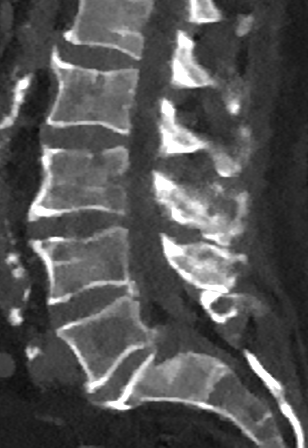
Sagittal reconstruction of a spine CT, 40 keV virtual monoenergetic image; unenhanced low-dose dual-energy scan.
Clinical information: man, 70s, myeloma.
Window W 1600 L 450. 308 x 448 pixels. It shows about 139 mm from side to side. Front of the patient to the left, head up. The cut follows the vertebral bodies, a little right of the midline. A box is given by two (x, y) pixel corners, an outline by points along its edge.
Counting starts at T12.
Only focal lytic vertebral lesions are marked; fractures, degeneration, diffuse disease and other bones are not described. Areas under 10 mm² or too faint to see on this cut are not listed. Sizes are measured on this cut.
Vertebrae in view: T12 to L5.
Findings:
Focal lytic lesion, 5 by 3 mm, at (72, 93)-(81, 101). Focal lytic lesion, 20 by 16 mm, at (92, 317)-(132, 356).
Total: two focal lytic lesions. The largest measures 20 by 16 mm.